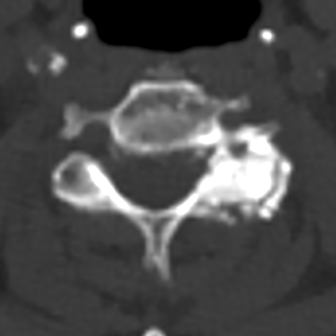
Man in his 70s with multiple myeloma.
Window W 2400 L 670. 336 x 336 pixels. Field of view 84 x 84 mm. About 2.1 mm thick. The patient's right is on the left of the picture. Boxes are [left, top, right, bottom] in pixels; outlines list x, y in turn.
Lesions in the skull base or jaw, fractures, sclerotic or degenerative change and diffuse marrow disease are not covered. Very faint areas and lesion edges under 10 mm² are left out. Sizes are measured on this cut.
Spine CT, axial close-up, monoenergetic 40 keV image; non-contrast, dual-layer spectral CT.
Region: cervical spine.
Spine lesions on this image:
| Label | Size on this cut | Position |
|---|---|---|
| focal osteolytic lesion | 5 x 3 mm | [158, 92, 176, 107] |